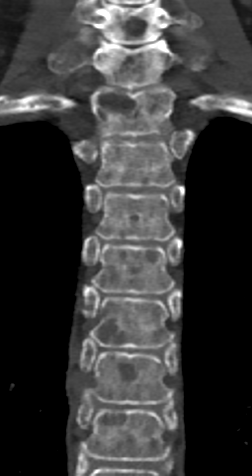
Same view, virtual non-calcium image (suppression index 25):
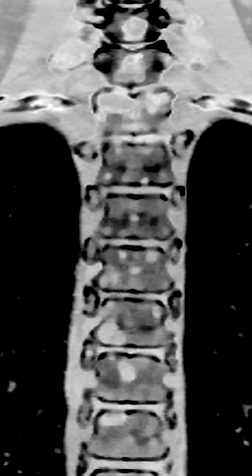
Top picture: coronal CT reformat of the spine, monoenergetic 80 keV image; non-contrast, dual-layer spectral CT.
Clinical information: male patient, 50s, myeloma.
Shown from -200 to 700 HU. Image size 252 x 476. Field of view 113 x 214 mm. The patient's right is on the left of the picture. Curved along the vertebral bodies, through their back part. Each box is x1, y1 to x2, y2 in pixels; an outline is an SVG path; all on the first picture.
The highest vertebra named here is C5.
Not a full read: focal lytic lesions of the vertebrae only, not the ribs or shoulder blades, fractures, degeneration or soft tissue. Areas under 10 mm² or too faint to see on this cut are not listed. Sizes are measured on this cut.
Levels shown: C5 to T8.
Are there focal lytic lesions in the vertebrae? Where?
[{"label": "lytic lesion", "size": "10 x 9 mm", "location": "x1=126 y1=17 x2=145 y2=37"},
{"label": "lytic lesion", "size": "9 x 4 mm", "location": "x1=124 y1=53 x2=142 y2=64"},
{"label": "lytic lesion", "size": "16 x 7 mm", "location": "x1=100 y1=93 x2=134 y2=109"},
{"label": "lytic lesion", "size": "5 x 4 mm", "location": "x1=107 y1=273 x2=118 y2=284"},
{"label": "lytic lesion", "size": "5 x 4 mm", "location": "x1=146 y1=252 x2=155 y2=261"},
{"label": "lytic lesion", "size": "13 x 10 mm", "location": "x1=98 y1=319 x2=124 y2=343"},
{"label": "lytic lesion", "size": "6 x 4 mm", "location": "in 2 parts (size of the first), x1=86 y1=378 x2=97 y2=387 and x1=98 y1=391 x2=112 y2=398"},
{"label": "lytic lesion", "size": "10 x 7 mm", "location": "x1=117 y1=361 x2=134 y2=380"},
{"label": "lytic lesion", "size": "12 x 5 mm", "location": "x1=100 y1=413 x2=126 y2=424"}]